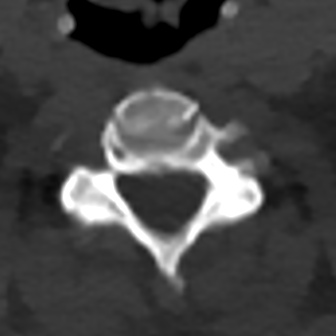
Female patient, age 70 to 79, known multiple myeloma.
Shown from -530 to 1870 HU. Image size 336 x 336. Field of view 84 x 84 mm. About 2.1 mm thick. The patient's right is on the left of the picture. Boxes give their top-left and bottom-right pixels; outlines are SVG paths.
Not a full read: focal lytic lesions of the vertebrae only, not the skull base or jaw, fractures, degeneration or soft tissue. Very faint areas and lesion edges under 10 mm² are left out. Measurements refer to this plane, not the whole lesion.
Axial CT slice, enlarged on the vertebra, 40 keV virtual monoenergetic image; low-dose technique without contrast.
Cervical spine.
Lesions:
No focal lytic lesion is marked on this image.